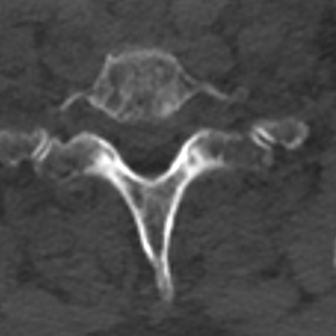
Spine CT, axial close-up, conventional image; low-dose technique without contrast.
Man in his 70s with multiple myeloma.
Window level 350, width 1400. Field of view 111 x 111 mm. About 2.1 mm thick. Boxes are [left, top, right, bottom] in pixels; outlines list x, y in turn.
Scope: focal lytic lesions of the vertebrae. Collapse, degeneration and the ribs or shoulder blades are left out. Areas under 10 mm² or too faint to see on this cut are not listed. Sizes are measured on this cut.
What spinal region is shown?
Cervical and thoracic spine.
Levels in the slice: C7 and T1.
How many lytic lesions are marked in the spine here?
Two focal lytic lesions.
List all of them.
- 13 by 5 mm focal lytic lesion, at [108, 69, 122, 106].
- 7 by 4 mm focal lytic lesion, in 2 parts (size of the first), [160, 63, 172, 85] and [179, 76, 193, 89].